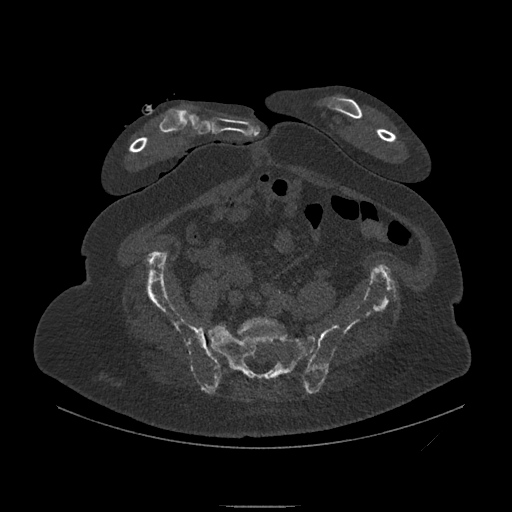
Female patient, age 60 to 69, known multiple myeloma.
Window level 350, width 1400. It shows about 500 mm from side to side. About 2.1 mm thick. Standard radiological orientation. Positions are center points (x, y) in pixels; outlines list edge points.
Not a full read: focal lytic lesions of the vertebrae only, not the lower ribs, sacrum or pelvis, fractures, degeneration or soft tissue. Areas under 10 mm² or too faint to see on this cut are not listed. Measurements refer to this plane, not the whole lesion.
CT, axial slice, full field of view, conventional reconstruction; non-contrast, dual-layer spectral CT.
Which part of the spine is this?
The slice lies in the lumbar spine.
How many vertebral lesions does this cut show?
No lytic lesion was outlined on this cut.